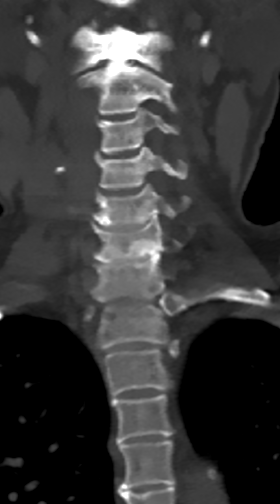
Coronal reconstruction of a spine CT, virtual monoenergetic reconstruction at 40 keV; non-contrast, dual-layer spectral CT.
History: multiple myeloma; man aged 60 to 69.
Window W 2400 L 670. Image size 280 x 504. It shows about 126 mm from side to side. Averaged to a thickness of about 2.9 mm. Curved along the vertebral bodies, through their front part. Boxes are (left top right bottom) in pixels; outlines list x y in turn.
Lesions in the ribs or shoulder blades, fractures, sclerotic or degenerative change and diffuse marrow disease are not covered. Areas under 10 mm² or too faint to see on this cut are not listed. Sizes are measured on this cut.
Levels shown: C1 to T5.
Lesions:
7 x 4 mm focal lytic lesion, at (132 459 140 474).
Total: one focal lytic lesion.